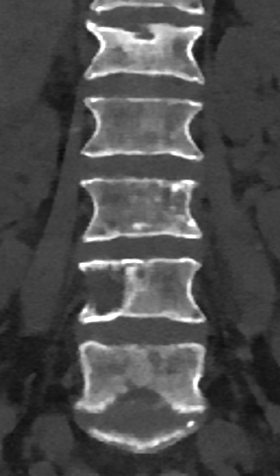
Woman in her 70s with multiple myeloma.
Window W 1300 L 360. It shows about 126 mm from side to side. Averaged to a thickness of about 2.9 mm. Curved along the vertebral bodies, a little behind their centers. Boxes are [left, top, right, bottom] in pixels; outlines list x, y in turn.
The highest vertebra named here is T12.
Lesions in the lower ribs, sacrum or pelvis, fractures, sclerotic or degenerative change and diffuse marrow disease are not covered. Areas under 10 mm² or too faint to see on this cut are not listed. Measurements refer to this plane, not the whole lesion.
Coronal reconstruction of a spine CT, virtual monoenergetic reconstruction at 40 keV; unenhanced low-dose dual-energy scan.
Levels shown: T12 to L5.
Spine lesions on this image:
8 x 6 mm lytic lesion, at [172, 40, 184, 57].
4 x 3 mm lytic lesion, at [163, 189, 169, 198].
23 x 14 mm lytic lesion, at [92, 267, 124, 313].
16 x 5 mm lytic lesion, at [94, 360, 127, 372].
19 x 8 mm lytic lesion, at [118, 385, 160, 403].
21 x 6 mm lytic lesion, at [150, 360, 196, 373].